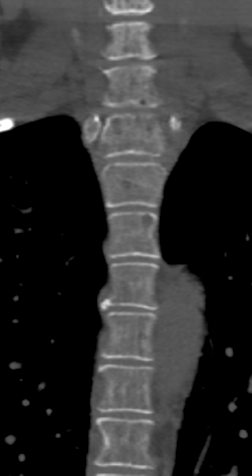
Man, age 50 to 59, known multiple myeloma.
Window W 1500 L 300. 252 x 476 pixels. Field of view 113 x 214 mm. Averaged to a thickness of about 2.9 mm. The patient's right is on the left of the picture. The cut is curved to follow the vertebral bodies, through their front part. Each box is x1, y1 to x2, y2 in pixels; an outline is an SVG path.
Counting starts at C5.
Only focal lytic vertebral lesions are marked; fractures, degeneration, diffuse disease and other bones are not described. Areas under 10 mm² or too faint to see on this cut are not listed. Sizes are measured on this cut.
Coronal reconstruction of a spine CT, conventional reconstruction; non-contrast, dual-layer spectral CT.
The image shows C5 to T7.
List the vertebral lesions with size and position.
| Finding | Size | Location |
|---|---|---|
| osteolytic lesion | 0.6 x 0.5 cm | x1=112 y1=89 x2=124 y2=101 |
| osteolytic lesion | 0.4 x 0.3 cm | x1=129 y1=76 x2=136 y2=85 |
| osteolytic lesion | 0.5 x 0.4 cm | x1=121 y1=180 x2=130 y2=188 |
| osteolytic lesion | 0.6 x 0.5 cm | x1=142 y1=215 x2=152 y2=228 |
| osteolytic lesion | 1.2 x 0.7 cm, about 100 HU inside | x1=119 y1=280 x2=140 y2=301 |
| osteolytic lesion | 0.6 x 0.4 cm | x1=114 y1=425 x2=123 y2=436 |